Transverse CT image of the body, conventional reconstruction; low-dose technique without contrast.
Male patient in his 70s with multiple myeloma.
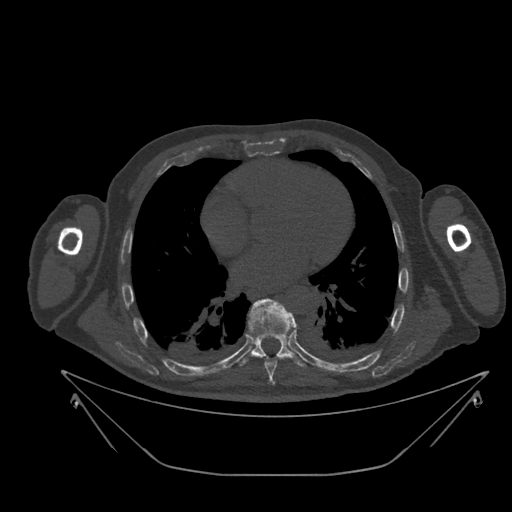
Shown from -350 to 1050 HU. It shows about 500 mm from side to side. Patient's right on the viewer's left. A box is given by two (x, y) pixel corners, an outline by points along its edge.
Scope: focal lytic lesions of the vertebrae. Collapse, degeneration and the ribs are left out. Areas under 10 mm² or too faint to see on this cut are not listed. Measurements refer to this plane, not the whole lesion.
Thoracic spine.
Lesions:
No lytic lesion was outlined on this cut.